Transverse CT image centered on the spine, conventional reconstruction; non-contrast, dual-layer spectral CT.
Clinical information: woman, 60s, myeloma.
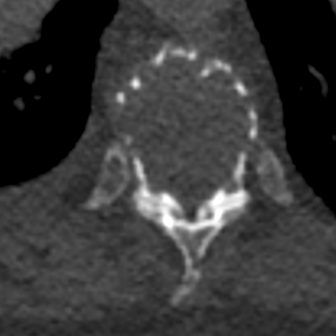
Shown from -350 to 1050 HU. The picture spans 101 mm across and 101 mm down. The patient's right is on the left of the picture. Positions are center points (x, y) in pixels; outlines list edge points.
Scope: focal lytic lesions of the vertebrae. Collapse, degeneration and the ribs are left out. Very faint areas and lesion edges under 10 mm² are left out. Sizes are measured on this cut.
Region: thoracic spine.
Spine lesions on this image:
- Lytic lesion, 39 mm, outline (174, 57) (190, 63) (202, 60) (200, 79) (227, 74) (237, 97) (249, 100) (246, 143) (232, 160) (223, 147) (207, 140) (139, 144) (127, 132) (127, 94) (143, 87) (140, 75) (148, 67).